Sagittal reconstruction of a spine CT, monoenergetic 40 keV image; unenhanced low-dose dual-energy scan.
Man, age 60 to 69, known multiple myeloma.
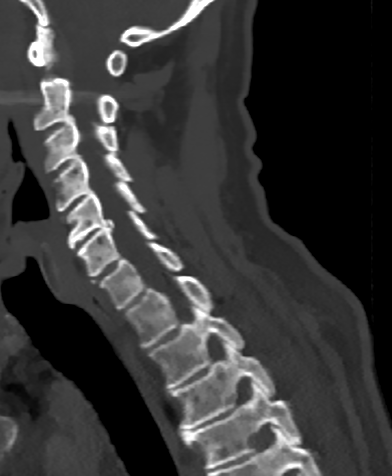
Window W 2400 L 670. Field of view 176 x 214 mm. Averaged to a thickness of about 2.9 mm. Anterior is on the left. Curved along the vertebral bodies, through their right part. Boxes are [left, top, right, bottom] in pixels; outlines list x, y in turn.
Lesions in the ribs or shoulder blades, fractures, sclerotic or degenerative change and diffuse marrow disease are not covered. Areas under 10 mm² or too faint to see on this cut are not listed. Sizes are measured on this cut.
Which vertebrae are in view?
The image shows C1 to T5.
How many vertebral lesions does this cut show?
Four focal lytic lesions.
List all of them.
- 8 x 5 mm focal lytic lesion, at [141, 324, 152, 340].
- 9 x 6 mm focal lytic lesion, in 2 parts (size of the first), [175, 355, 194, 367] and [156, 353, 172, 367].
- 4 x 3 mm focal lytic lesion, at [221, 449, 228, 457].
- 9 x 7 mm focal lytic lesion, at [247, 433, 264, 448].